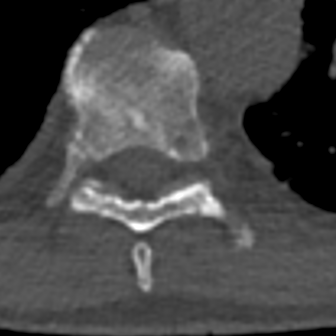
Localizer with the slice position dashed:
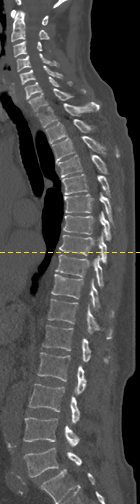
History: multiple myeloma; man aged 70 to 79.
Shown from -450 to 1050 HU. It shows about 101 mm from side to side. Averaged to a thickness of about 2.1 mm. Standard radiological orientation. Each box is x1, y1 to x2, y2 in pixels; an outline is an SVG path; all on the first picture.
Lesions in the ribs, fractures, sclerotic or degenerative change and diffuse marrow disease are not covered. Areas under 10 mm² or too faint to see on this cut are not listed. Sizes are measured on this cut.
Top picture: spine CT, axial close-up, conventional image; unenhanced low-dose dual-energy scan.
Levels in the slice: T7 and T8.
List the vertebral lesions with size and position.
- Lytic lesion, 4 mm, at x1=174 y1=136 x2=186 y2=147.